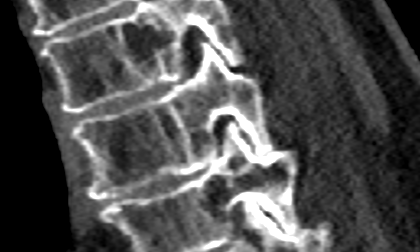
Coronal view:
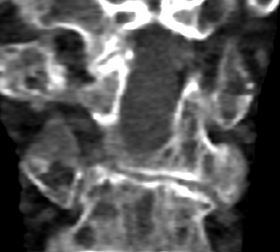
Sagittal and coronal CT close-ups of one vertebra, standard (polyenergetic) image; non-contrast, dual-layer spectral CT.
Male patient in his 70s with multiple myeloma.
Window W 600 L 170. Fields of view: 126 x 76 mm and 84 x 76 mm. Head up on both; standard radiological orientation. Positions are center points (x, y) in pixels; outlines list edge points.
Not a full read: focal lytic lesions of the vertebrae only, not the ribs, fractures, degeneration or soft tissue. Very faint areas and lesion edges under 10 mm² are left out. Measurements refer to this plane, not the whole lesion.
Thoracic spine.
Centered on T8. Neighbors in view: T6, T7, T9 and T10.
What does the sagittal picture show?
| Finding | Size | Location |
|---|---|---|
| focal osteolytic lesion | partly shown | outline (44, 0) (66, 0) (69, 16) (59, 18) |
| focal osteolytic lesion | 18 x 10 mm | in 3 parts (size of the first), outline (65, 49) (84, 49) (88, 52) (89, 69) (98, 74) (105, 87) (102, 95) (90, 102) (74, 95) (73, 82) (70, 78) (73, 66) (64, 53), outline (128, 24) (165, 31) (170, 40) (151, 55) (151, 61) (134, 62) (129, 55) (122, 30) and center (115, 69) |
| focal osteolytic lesion | 15 x 7 mm | outline (120, 123) (131, 129) (131, 136) (125, 148) (131, 153) (131, 166) (127, 173) (116, 167) (109, 154) (109, 141) |
| focal osteolytic lesion | 8 x 4 mm | center (168, 126) |
| focal osteolytic lesion | 7 x 5 mm | center (199, 140) |
| focal osteolytic lesion | partly shown | center (158, 244) |
| focal osteolytic lesion | 14 x 9 mm | outline (216, 176) (223, 178) (232, 191) (223, 207) (223, 222) (201, 205) (207, 198) (204, 191) (207, 182) |
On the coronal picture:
| Label | Size on this cut | Position |
|---|---|---|
| focal osteolytic lesion | 6 x 4 mm | center (190, 150) |
| focal osteolytic lesion | 4 x 3 mm | center (208, 162) |
| focal osteolytic lesion | 6 x 5 mm | in 2 parts (size of the first), center (83, 235) and center (102, 209) |
| focal osteolytic lesion | 6 x 4 mm | center (145, 203) |
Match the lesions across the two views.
Sagittal center (199, 140) matches coronal center (190, 150); AP 6 mm, transverse 4 mm, craniocaudal 6 mm.